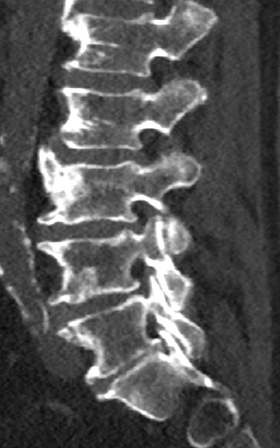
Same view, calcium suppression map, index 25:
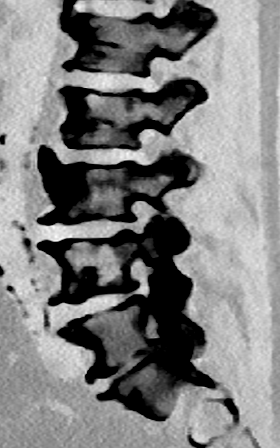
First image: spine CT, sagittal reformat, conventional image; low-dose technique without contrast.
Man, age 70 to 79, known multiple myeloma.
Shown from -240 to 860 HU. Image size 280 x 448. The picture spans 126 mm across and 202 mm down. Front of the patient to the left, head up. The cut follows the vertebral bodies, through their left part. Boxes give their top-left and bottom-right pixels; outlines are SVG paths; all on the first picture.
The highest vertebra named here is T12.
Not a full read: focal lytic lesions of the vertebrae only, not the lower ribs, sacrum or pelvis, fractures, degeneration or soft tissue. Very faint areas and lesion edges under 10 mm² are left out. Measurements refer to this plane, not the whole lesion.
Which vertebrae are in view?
Vertebrae in view: T12 to L5.
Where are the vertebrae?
T12: x1=63 y1=0 x2=153 y2=14
L1: x1=61 y1=0 x2=214 y2=75
L2: x1=61 y1=78 x2=206 y2=149
L3: x1=37 y1=147 x2=201 y2=253
L4: x1=37 y1=215 x2=193 y2=309
L5: x1=57 y1=277 x2=206 y2=382
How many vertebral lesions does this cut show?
One osteolytic lesion.
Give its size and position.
Osteolytic lesion, 26 mm, outline M103 245H106L112 251L113 258L119 264L120 271L112 280L100 285L98 283L100 275L96 266H82L77 273L72 272V264L66 260V252L90 251L94 254Z.